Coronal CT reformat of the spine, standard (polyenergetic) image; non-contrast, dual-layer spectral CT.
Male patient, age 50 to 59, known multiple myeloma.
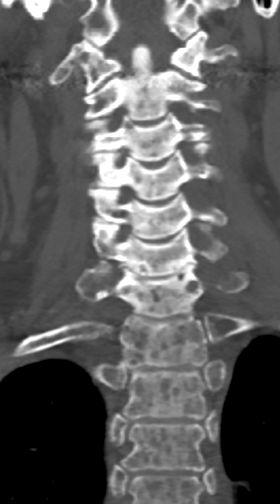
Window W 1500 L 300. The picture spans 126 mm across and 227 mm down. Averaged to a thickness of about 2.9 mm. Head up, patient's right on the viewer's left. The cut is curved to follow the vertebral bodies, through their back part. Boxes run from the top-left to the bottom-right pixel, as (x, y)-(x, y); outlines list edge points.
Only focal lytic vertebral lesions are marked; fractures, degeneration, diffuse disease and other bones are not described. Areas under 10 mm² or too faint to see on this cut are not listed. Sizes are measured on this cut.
Vertebrae in view: C1 to T4.
Lesions:
Lytic lesion, 0.5 x 0.4 cm, at (186, 282)-(197, 291). 0.6 x 0.3 cm lytic lesion, at (131, 354)-(141, 363). Lytic lesion, 0.7 x 0.4 cm, at (135, 334)-(144, 348). Lytic lesion, 0.7 x 0.4 cm, in 2 parts (size of the first), (190, 331)-(202, 342) and (175, 336)-(183, 343). Lytic lesion, 0.5 x 0.3 cm, at (175, 349)-(181, 359). 0.8 x 0.3 cm lytic lesion, in 2 parts (size of the first), (161, 381)-(168, 398) and (135, 382)-(143, 390). 1.6 x 1.0 cm lytic lesion, in 2 parts (size of the first), outline (193, 433) (197, 433) (197, 436) (191, 439) (191, 444) (198, 460) (195, 465) (191, 462) (178, 461) (187, 459) (190, 450) (186, 446) (176, 444) (177, 442) (187, 441) (188, 437) and (148, 437)-(160, 445). 0.7 x 0.4 cm lytic lesion, in 2 parts (size of the first), (146, 481)-(161, 489) and (182, 482)-(190, 495).
Summary: eight lytic lesions. Largest: 1.6 x 1.0 cm.